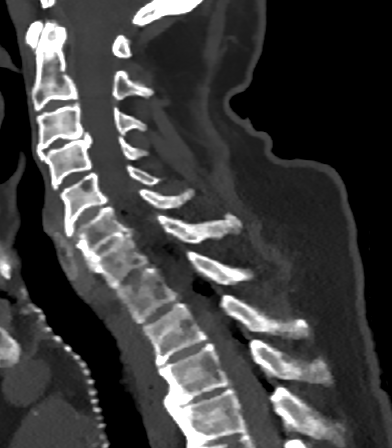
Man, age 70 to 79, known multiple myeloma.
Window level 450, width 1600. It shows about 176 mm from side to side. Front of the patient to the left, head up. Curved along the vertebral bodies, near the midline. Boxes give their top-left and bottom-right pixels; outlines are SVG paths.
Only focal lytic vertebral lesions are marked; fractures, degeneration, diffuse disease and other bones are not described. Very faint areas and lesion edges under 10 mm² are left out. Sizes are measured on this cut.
Spine CT, sagittal reformat, 40 keV virtual monoenergetic image; unenhanced low-dose dual-energy scan.
Vertebrae in view: C1 to T5.
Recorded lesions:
6 by 3 mm osteolytic lesion, at x1=36 y1=89 x2=43 y2=102. Osteolytic lesion, 6 by 4 mm, at x1=56 y1=72 x2=64 y2=83. Osteolytic lesion, 6 by 5 mm, at x1=81 y1=180 x2=91 y2=191. Osteolytic lesion, 6 by 4 mm, at x1=154 y1=289 x2=165 y2=298. 6 by 4 mm osteolytic lesion, at x1=180 y1=320 x2=191 y2=328. 12 by 6 mm osteolytic lesion, at x1=200 y1=356 x2=220 y2=378. Partly shown osteolytic lesion, at x1=227 y1=442 x2=243 y2=447.
Summary: seven osteolytic lesions.